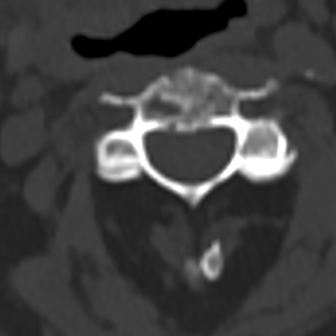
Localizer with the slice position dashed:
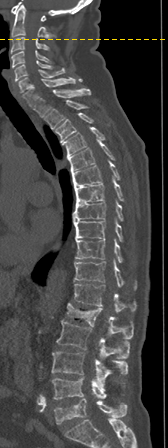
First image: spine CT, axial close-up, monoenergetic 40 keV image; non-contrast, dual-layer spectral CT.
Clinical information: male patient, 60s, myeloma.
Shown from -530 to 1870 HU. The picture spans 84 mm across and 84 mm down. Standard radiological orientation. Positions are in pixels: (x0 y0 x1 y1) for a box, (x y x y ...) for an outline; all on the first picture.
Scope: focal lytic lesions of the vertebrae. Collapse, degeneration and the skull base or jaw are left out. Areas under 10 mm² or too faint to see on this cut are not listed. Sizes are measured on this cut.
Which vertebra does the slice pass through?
The slice cuts parts of C2 and C3.
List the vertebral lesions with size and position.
Focal osteolytic lesion, 9 x 5 mm, at (145 96 179 115).